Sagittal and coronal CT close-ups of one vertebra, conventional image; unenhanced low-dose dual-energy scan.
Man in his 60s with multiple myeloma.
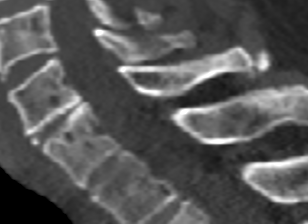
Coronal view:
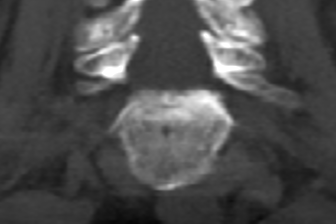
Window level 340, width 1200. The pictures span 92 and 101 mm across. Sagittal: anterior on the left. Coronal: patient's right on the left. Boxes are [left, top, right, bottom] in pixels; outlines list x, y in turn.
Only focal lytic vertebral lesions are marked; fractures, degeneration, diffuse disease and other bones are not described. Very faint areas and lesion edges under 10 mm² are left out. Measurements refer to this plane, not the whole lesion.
Cervical and thoracic spine.
Centered on C7. Neighbors in view: C5, C6, T1 and T2.
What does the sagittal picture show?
8 mm focal osteolytic lesion, at [106, 174, 127, 194].
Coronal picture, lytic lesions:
No lytic lesion was outlined on this cut.